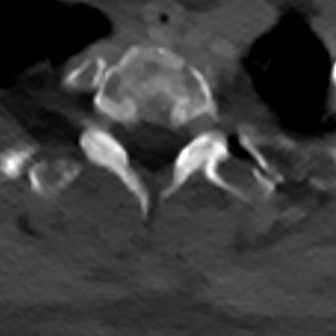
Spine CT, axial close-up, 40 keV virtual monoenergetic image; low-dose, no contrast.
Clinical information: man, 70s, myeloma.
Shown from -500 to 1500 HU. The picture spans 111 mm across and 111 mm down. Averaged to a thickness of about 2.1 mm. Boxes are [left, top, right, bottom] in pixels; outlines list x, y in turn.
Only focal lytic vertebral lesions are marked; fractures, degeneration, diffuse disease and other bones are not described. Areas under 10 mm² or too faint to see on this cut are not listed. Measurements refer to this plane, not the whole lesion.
The slice lies in the thoracic spine.
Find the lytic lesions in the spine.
Osteolytic lesion, 9 x 5 mm, at [104, 75, 119, 100].
Osteolytic lesion, 9 x 4 mm, seen as 2 separate areas, of which the first was measured, [182, 66, 199, 88] and [144, 63, 159, 74].